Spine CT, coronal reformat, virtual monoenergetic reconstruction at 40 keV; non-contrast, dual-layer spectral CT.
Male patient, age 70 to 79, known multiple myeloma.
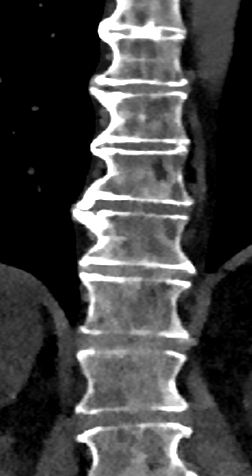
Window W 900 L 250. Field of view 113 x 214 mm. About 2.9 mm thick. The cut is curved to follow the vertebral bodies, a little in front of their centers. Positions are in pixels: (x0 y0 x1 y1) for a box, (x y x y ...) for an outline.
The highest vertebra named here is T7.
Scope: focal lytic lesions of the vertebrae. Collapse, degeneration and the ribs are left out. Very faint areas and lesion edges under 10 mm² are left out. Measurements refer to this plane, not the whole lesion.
The image shows T7 to L2.
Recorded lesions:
- Focal lytic lesion, 8 x 6 mm, at (135 10 148 24).
- Focal lytic lesion, 13 x 8 mm, seen as 2 separate areas, of which the first was measured, (130 40 158 57) and (127 68 142 77).
- Focal lytic lesion, 14 x 9 mm, at (146 97 169 121).
- Focal lytic lesion, 11 x 6 mm, seen as 3 separate areas, of which the first was measured, (151 157 168 180), (169 184 181 200) and (173 155 181 171).
- Focal lytic lesion, 9 x 5 mm, seen as 2 separate areas, of which the first was measured, (165 219 176 239) and (140 229 157 243).
- Focal lytic lesion, 11 x 9 mm, at (147 447 167 469).